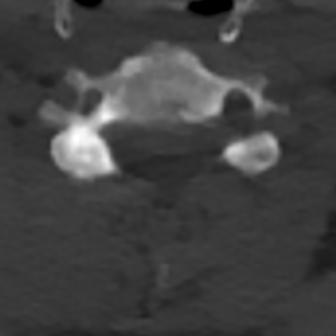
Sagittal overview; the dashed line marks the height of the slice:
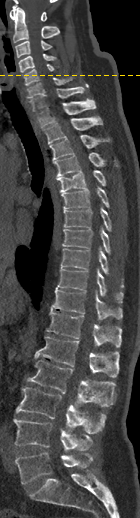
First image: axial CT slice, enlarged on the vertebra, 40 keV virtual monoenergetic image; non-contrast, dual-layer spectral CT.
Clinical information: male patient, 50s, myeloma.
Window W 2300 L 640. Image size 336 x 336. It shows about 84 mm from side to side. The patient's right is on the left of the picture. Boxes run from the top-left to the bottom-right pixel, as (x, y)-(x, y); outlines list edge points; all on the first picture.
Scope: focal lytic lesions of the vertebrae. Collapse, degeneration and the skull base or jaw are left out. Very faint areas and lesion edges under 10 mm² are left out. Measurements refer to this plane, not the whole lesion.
The slice cuts parts of C5 and C6.
Lesions:
No lytic lesion was outlined on this cut.